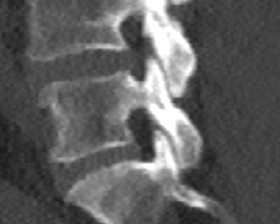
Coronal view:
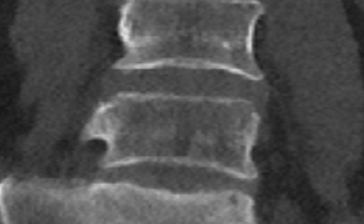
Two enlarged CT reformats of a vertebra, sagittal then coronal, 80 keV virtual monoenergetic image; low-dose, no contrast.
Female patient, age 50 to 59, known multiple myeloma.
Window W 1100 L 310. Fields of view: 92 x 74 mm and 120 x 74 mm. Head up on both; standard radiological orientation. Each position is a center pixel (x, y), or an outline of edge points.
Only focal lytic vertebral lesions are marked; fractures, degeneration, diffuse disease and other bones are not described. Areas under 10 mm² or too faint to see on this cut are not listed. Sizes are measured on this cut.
Lumbar spine.
The pictures are centered on L5. Neighbors in view: L4.
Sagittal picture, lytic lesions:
Focal osteolytic lesion, 10 x 6 mm, at center (95, 128).
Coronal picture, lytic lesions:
Focal osteolytic lesion, 11 x 6 mm, at center (182, 140). 14 x 9 mm focal osteolytic lesion, outline (219, 135) (228, 139) (226, 145) (238, 156) (238, 165) (227, 166) (212, 155) (202, 156) (199, 146) (214, 145).
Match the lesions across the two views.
Sagittal center (95, 128) matches coronal center (218, 150); AP 6 mm, transverse 13 mm, craniocaudal 10 mm.